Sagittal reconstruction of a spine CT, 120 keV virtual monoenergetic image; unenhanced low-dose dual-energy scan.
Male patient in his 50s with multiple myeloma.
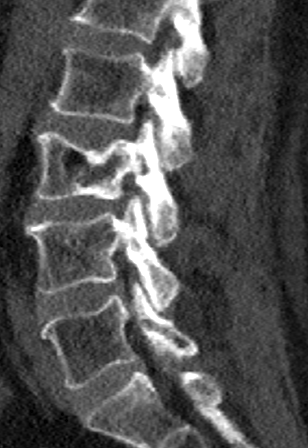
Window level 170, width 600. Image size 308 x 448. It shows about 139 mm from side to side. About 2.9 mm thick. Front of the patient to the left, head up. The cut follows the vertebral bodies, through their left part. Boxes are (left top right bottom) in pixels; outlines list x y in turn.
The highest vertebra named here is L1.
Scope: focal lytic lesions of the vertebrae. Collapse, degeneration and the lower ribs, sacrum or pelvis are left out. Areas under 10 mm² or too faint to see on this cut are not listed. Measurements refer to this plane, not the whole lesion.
Vertebrae in view: L1 to L5.
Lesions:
| Finding | Size | Location |
|---|---|---|
| osteolytic lesion | 26 x 16 mm | outline (66 149 72 149 80 154 90 167 101 166 114 156 119 157 119 162 115 165 111 175 84 185 79 181 71 181 66 178 63 162) |
| osteolytic lesion | 16 x 9 mm | (45 239 65 272) |